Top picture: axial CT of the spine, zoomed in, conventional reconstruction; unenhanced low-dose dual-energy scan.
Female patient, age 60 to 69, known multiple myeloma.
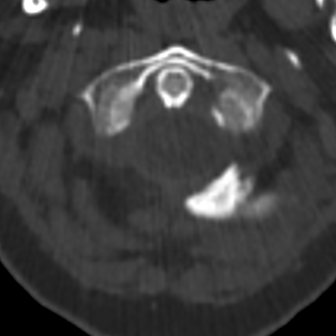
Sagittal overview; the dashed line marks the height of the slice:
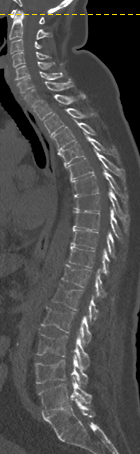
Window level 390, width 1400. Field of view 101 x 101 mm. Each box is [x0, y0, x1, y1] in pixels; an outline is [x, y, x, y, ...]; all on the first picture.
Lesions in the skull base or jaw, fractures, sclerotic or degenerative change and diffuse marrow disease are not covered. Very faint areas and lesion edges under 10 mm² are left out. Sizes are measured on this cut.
The slice cuts parts of C1 and C2.
Vertebra: [80, 44, 271, 135].
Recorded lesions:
No lytic lesion is recorded on this cut.